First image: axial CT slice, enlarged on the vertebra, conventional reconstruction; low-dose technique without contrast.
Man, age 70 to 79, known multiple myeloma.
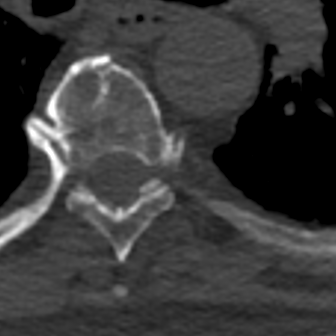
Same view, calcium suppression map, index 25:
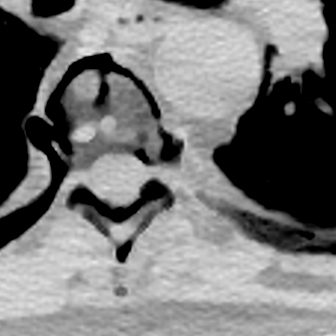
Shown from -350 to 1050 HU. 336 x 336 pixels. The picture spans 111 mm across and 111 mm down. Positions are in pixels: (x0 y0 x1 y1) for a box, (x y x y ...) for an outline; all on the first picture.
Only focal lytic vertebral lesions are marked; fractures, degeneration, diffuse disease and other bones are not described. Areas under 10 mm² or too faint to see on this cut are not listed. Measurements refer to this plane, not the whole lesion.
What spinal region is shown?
Thoracic spine.
The slice passes through T6.
The vertebra's cross-section is at (45 56 171 259).
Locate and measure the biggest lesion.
10 x 7 mm focal osteolytic lesion, at (75 71 97 100).
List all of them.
- 8 x 5 mm focal osteolytic lesion, at (73 124 94 141).
- 10 x 7 mm focal osteolytic lesion, at (75 71 97 100).
- 6 x 5 mm focal osteolytic lesion, at (101 116 115 132).